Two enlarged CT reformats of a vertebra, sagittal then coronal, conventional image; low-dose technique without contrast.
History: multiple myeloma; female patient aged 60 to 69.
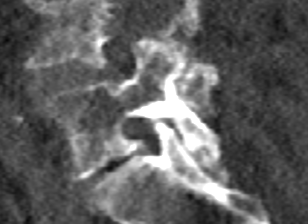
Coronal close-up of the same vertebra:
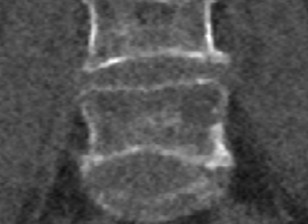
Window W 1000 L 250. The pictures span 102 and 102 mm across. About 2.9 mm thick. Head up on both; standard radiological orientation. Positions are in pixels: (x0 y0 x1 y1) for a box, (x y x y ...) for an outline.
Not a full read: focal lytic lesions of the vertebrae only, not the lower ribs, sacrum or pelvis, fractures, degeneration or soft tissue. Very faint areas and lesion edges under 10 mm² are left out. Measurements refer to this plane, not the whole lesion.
The pictures show the lumbar spine.
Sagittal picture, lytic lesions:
- Focal osteolytic lesion, 14 x 11 mm, at (80 91 120 128).
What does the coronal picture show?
- Focal osteolytic lesion, 15 x 10 mm, at (182 86 218 122).
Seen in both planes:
Sagittal (80 91 120 128) matches coronal (182 86 218 122); AP 13 mm, transverse 12 mm, craniocaudal 12 mm.